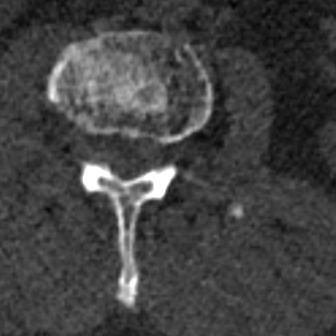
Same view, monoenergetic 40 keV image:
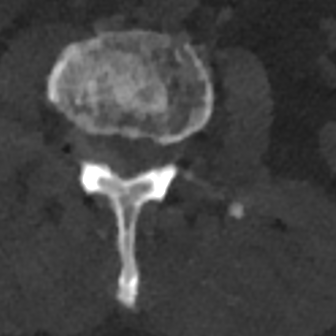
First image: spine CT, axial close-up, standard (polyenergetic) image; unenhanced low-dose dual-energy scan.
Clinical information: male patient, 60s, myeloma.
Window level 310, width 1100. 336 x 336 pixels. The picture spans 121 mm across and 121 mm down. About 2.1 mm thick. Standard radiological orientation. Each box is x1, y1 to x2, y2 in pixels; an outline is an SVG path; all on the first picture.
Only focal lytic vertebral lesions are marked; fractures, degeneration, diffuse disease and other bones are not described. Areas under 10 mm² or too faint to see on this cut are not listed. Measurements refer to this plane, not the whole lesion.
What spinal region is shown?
The slice lies in the lumbar spine.
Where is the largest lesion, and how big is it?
2.2 x 0.8 cm osteolytic lesion, in 4 parts (size of the first), outline M202 82H204V92L199 98L201 106L192 107L188 112L185 125L177 133H171L168 121L178 114L179 105L189 100L186 92L187 84L193 85Z, outline M125 116H133L139 121H143L149 116L156 129L144 131L139 124L125 123L119 125Z, x1=166 y1=51 x2=177 y2=68 and x1=170 y1=78 x2=177 y2=95.